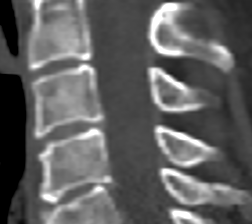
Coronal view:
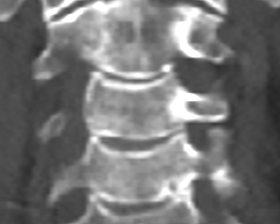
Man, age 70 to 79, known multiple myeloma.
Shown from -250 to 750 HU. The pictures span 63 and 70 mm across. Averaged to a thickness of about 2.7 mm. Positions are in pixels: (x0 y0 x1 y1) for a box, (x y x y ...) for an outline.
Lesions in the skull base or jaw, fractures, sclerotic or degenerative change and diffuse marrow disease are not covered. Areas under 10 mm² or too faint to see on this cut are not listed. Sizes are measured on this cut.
Sagittal and coronal CT close-ups of one vertebra, conventional image; unenhanced low-dose dual-energy scan.
The pictures show the cervical spine.
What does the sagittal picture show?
No focal lytic lesion is marked on this image.
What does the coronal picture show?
No lytic lesion was outlined on this cut.